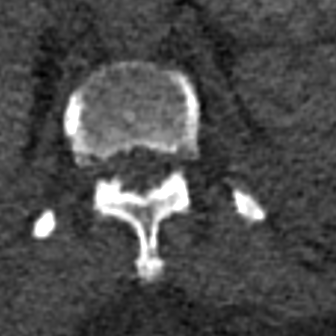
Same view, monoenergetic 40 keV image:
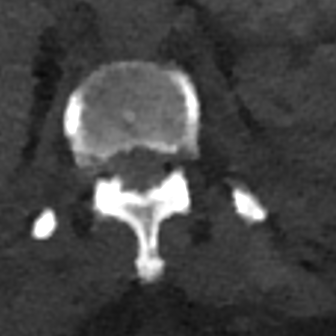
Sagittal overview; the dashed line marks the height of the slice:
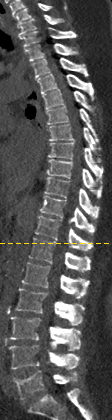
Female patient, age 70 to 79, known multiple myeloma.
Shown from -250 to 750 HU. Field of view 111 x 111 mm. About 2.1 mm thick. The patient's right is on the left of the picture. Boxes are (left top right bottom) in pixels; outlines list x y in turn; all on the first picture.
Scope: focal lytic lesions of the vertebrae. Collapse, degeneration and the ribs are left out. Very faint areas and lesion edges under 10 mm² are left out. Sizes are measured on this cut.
Top picture: spine CT, axial close-up, conventional reconstruction; unenhanced low-dose dual-energy scan.
Levels in the slice: T11 and T12.
Vertebra: (64 62 199 209).
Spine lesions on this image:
No lytic lesion was outlined on this cut.